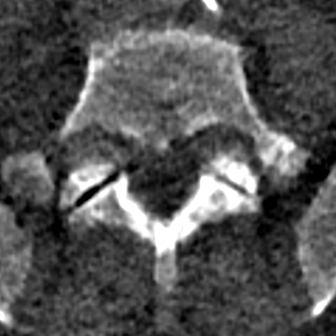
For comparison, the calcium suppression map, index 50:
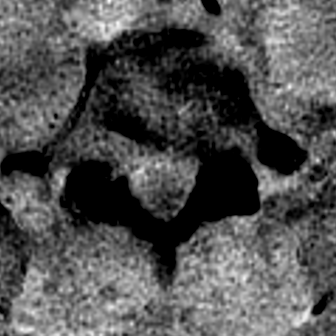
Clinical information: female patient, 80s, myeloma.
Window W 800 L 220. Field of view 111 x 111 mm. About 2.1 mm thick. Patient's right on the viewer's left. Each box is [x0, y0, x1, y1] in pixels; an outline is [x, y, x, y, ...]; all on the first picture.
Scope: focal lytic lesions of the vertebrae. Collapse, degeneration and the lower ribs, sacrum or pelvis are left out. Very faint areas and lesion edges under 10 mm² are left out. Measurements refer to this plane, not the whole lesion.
First image: axial CT slice, enlarged on the vertebra, standard (polyenergetic) image; non-contrast, dual-layer spectral CT.
The slice lies in the lumbar spine.
Vertebra: [66, 29, 293, 285].
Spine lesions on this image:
No lytic lesion is recorded on this cut.